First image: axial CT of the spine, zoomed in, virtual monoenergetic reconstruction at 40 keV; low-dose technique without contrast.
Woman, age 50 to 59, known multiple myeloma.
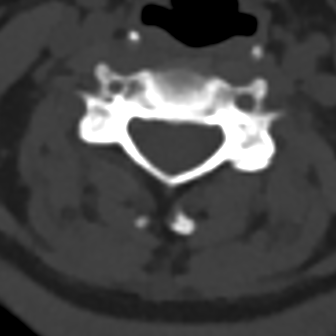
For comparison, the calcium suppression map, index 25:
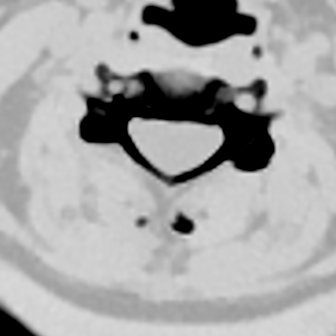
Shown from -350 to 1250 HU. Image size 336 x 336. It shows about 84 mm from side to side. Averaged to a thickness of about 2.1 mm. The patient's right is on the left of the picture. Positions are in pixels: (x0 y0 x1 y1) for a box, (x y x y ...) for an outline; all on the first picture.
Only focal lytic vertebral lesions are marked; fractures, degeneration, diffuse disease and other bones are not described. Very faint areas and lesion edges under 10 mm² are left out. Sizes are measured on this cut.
Cervical spine.
Lesions:
No lytic lesion was outlined on this cut.